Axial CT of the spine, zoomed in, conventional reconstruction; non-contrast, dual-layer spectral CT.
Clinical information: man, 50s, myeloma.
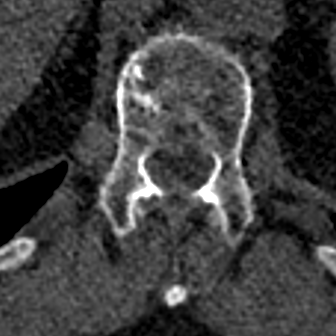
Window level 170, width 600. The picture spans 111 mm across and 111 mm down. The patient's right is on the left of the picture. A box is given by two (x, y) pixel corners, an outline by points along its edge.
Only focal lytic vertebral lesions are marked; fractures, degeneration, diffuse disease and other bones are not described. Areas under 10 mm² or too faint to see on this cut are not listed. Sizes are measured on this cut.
The slice lies in the thoracic and lumbar spine.
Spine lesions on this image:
| Finding | Size | Location |
|---|---|---|
| osteolytic lesion | 0.8 x 0.4 cm | (127, 131)-(146, 147) |
| osteolytic lesion | 1.3 x 0.7 cm | (141, 54)-(164, 88) |
| osteolytic lesion | 1.7 x 1.0 cm | outline (216, 93) (226, 94) (226, 102) (217, 112) (218, 115) (230, 124) (235, 124) (235, 134) (228, 144) (224, 143) (224, 135) (216, 127) (205, 122) (203, 111) (199, 106) |